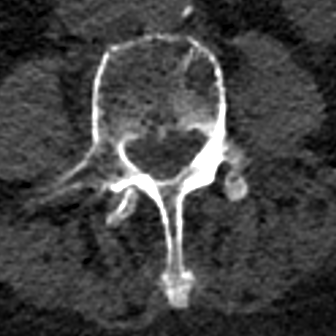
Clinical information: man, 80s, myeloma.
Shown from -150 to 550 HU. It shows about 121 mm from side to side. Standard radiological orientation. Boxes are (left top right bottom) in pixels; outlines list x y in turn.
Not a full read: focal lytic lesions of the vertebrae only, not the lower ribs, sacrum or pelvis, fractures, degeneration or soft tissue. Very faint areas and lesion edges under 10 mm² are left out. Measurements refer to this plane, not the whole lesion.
Axial CT of the spine, zoomed in, conventional reconstruction; low-dose, no contrast.
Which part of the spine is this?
The slice lies in the lumbar spine.
The vertebra's cross-section is at (28 33 246 306).
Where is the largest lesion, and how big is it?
1.5 x 1.0 cm focal osteolytic lesion, at (185 63 213 104).
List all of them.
- 0.5 x 0.4 cm focal osteolytic lesion, at (176 41 189 54).
- 1.5 x 1.0 cm focal osteolytic lesion, at (185 63 213 104).